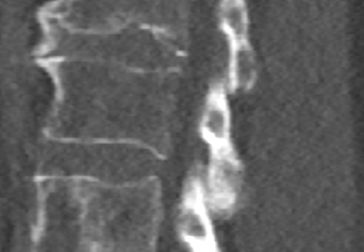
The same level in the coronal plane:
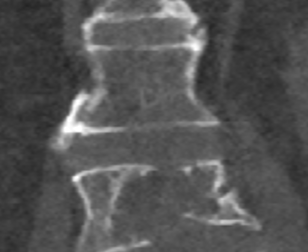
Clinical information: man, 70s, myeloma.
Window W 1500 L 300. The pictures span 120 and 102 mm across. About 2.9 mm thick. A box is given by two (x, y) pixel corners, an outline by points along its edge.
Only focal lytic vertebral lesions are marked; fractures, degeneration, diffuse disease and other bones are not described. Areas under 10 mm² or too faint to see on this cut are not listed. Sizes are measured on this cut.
Sagittal and coronal CT close-ups of one vertebra, conventional image; low-dose technique without contrast.
Region: thoracic and lumbar spine.
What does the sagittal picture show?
Focal osteolytic lesion, 8 mm, at (64, 116)-(83, 135).
Focal osteolytic lesion, partly visible, at (40, 187)-(78, 251).
Focal osteolytic lesion, 14 mm, seen as 2 separate areas, of which the first was measured, outline (130, 200) (134, 202) (129, 206) (131, 211) (129, 218) (124, 226) (116, 228) (116, 236) (113, 237) (108, 223) (124, 209) (124, 204) and (102, 191)-(119, 206).
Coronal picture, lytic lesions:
Focal osteolytic lesion, 10 mm, at (109, 105)-(136, 124).
Focal osteolytic lesion, 37 mm, outline (156, 169) (175, 169) (186, 176) (202, 171) (207, 176) (202, 194) (214, 201) (216, 211) (198, 213) (188, 204) (177, 221) (166, 224) (156, 235) (132, 232) (127, 240) (118, 240) (112, 233) (114, 217) (123, 212) (118, 207) (123, 188) (132, 178).
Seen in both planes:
The lesion at (64, 116)-(83, 135) (sagittal) is the one at (109, 105)-(136, 124) (coronal): 6 mm front to back, 9 mm side to side, 6 mm tall.